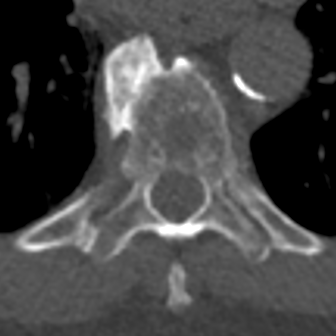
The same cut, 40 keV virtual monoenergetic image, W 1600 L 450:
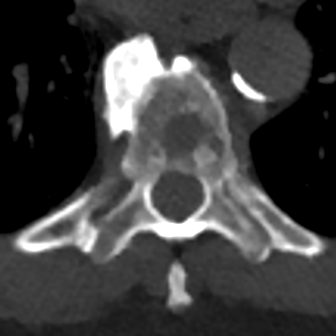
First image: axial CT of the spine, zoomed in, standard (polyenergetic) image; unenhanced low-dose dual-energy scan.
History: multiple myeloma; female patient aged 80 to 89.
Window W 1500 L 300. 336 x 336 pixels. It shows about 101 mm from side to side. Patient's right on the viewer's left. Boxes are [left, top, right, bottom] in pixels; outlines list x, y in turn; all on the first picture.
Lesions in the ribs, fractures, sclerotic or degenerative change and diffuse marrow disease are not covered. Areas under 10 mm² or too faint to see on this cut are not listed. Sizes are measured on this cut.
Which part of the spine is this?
Thoracic spine.
The slice cuts parts of T9 and T10.
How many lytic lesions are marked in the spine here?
One osteolytic lesion.
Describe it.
- Osteolytic lesion, 19 x 14 mm, at [163, 112, 224, 157]; about 40 HU inside.